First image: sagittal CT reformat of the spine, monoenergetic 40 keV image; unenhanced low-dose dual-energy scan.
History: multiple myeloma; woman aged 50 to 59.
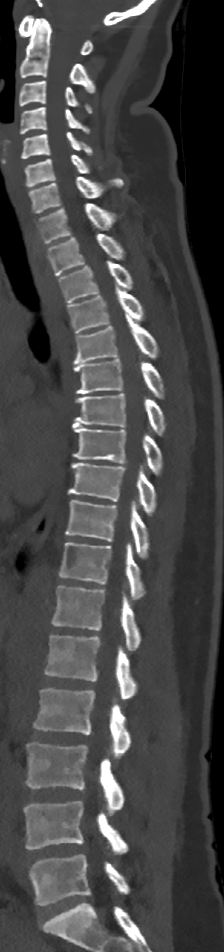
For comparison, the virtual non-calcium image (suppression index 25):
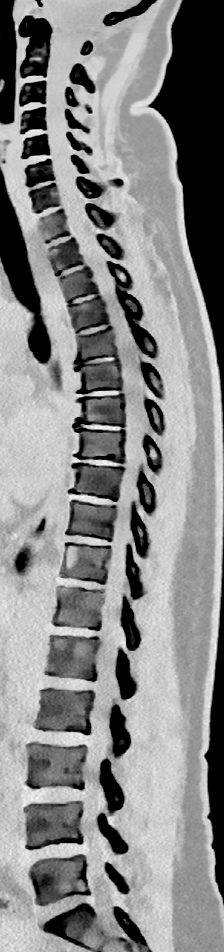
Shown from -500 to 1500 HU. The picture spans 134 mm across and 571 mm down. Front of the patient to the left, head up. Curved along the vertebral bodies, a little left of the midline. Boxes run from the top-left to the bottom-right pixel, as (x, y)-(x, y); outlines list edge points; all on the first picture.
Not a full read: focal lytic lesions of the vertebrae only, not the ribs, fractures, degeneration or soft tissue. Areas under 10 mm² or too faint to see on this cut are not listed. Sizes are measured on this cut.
The image shows C1 to L5.
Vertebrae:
C1: (19, 16)-(92, 53); C2: (19, 18)-(95, 91); C3: (19, 81)-(91, 112); C4: (21, 108)-(88, 133); C5: (22, 132)-(92, 158); C6: (25, 155)-(88, 185); C7: (30, 177)-(122, 212); T1: (38, 203)-(113, 242); T2: (47, 234)-(124, 275); T3: (59, 262)-(131, 302); T4: (68, 289)-(143, 332); T5: (74, 315)-(157, 362); T6: (75, 359)-(164, 397); T7: (76, 394)-(165, 434); T8: (73, 425)-(162, 473); T9: (68, 463)-(156, 512); T10: (66, 501)-(148, 557); T11: (59, 542)-(144, 598); T12: (51, 586)-(139, 650); L1: (45, 636)-(136, 700); L2: (34, 689)-(130, 755); L3: (27, 743)-(124, 809); L4: (24, 801)-(127, 853); L5: (30, 854)-(128, 905)
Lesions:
- Osteolytic lesion, 7 x 2 mm, at (30, 57)-(41, 59).
- Osteolytic lesion, 6 x 3 mm, at (56, 261)-(62, 269).
- Osteolytic lesion, 13 x 8 mm, at (66, 546)-(80, 567).
- Osteolytic lesion, 7 x 5 mm, at (76, 881)-(84, 890).